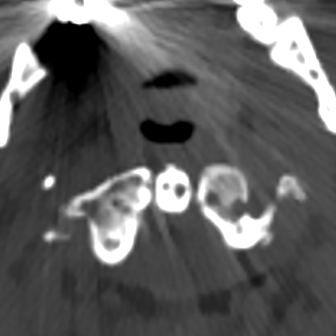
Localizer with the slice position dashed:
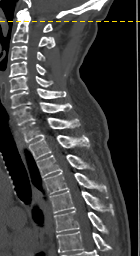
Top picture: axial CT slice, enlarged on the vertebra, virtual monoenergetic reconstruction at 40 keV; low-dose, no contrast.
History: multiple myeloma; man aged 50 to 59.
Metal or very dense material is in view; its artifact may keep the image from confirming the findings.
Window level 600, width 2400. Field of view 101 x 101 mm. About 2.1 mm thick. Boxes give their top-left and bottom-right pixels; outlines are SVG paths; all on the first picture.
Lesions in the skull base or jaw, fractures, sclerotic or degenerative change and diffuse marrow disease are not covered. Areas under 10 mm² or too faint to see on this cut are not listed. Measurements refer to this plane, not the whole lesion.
The slice cuts parts of C1 and C2.
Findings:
No lytic lesion is recorded on this cut.